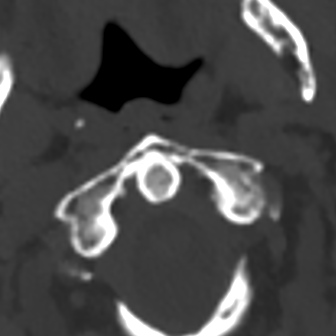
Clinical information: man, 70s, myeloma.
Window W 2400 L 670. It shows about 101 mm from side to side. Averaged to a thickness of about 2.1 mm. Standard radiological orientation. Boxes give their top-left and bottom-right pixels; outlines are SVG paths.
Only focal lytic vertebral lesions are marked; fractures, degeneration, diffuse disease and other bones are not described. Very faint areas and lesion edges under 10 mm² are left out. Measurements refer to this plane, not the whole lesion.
Transverse CT image centered on the spine, virtual monoenergetic reconstruction at 40 keV; non-contrast, dual-layer spectral CT.
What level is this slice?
Levels in the slice: C1 and C2.
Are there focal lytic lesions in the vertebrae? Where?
No lytic lesion was outlined on this cut.